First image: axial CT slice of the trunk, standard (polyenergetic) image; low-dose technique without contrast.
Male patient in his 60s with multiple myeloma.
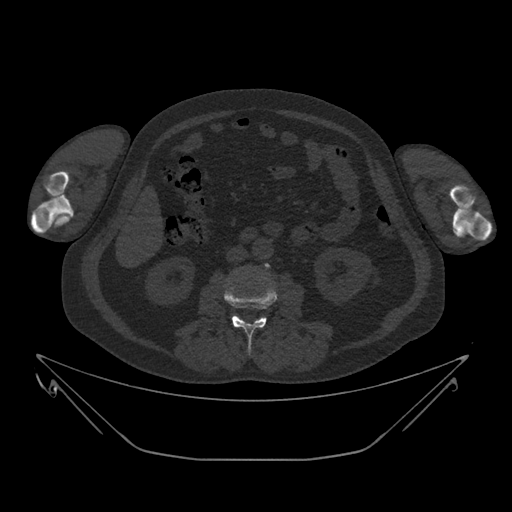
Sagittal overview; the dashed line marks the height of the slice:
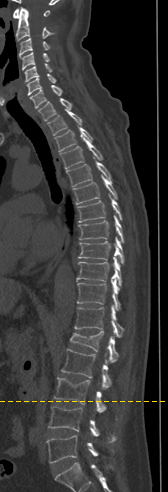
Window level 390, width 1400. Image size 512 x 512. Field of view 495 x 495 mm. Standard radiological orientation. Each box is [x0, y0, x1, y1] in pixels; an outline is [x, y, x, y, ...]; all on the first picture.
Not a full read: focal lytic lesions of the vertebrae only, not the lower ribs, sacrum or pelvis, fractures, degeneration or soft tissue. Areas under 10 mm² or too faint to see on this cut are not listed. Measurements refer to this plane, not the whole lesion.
The slice passes through L3.
The vertebra's cross-section is at [224, 291, 276, 352].
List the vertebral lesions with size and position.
No lytic lesion is recorded on this cut.